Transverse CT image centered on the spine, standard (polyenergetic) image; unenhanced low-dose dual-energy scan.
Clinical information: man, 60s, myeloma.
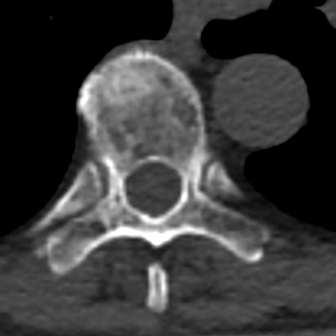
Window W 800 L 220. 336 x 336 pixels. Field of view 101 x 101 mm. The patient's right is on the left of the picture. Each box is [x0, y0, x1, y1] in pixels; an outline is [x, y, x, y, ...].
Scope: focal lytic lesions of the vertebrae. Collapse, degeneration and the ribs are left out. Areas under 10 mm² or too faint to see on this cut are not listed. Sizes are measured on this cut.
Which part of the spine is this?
The slice lies in the thoracic spine.
The vertebra's cross-section is at [45, 49, 265, 272].
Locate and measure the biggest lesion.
10 mm focal lytic lesion, at [172, 98, 196, 126].
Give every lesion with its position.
7 mm focal lytic lesion, at [110, 128, 122, 149].
5 mm focal lytic lesion, at [133, 143, 145, 159].
10 mm focal lytic lesion, at [172, 98, 196, 126].